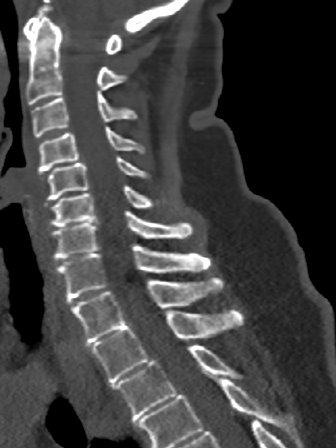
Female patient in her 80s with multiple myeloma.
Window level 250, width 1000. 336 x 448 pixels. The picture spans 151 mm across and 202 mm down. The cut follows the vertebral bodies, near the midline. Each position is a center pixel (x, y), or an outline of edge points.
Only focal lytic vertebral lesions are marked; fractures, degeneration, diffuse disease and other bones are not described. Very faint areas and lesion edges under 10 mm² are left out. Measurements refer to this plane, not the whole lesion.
Spine CT, sagittal reformat, standard (polyenergetic) image; low-dose technique without contrast.
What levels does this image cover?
Vertebrae in view: C1 to T6.
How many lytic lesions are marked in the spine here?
Four osteolytic lesions.
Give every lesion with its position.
6 by 5 mm osteolytic lesion, at center (65, 149).
6 by 3 mm osteolytic lesion, at center (78, 179).
6 by 4 mm osteolytic lesion, at center (68, 209).
8 by 5 mm osteolytic lesion, at center (155, 376).